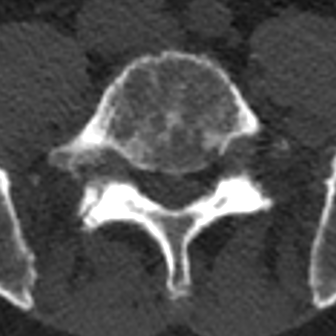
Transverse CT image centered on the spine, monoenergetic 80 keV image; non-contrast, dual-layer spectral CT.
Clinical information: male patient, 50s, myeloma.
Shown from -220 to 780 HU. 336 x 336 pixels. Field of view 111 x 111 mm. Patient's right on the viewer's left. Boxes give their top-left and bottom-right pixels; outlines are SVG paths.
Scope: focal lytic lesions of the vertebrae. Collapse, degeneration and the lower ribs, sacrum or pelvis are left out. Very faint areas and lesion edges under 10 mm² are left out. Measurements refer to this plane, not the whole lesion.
Lumbar spine.
Lesions:
| Label | Size on this cut | Position |
|---|---|---|
| focal osteolytic lesion | 16 by 8 mm | seen as 3 separate areas, of which the first was measured, outline M136 69H142L148 81L145 102L138 117L123 93L124 84Z, outline M162 63H182L183 78L173 82H162L158 78V67Z and outline M125 115L131 119V133L127 137H116L112 125Z |
| focal osteolytic lesion | 26 by 19 mm | seen as 2 separate areas, of which the first was measured, outline M188 95H194L203 105V113L195 121V127L200 130V144L205 152L214 149L217 150V154L209 162L197 157L184 166H160L152 158L155 148L172 145L171 132L184 124L181 116L187 109L184 99Z and x1=152 y1=115 x2=166 y2=131 |